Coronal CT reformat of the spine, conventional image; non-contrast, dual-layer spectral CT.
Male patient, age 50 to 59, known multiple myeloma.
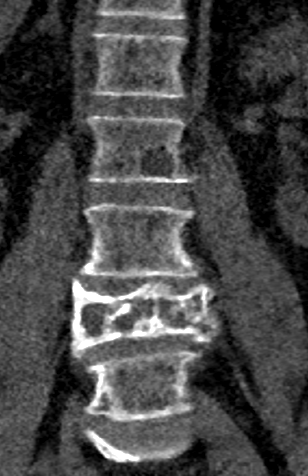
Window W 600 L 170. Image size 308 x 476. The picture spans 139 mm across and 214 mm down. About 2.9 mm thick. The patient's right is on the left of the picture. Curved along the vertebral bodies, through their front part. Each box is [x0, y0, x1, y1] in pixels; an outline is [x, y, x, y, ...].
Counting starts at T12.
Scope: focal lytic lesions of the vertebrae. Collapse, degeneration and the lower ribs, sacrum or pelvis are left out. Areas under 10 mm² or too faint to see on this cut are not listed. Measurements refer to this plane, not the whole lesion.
The image shows T12 to L5.
Vertebrae:
T12: [99, 0, 184, 18]; L1: [93, 33, 186, 96]; L2: [88, 116, 188, 181]; L3: [81, 204, 197, 276]; L4: [72, 281, 217, 353]; L5: [86, 352, 196, 420]
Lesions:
Osteolytic lesion, 10 by 6 mm, at [125, 40, 137, 61].
Osteolytic lesion, 16 by 13 mm, outline [157, 147, 164, 147, 165, 152, 169, 157, 169, 162, 172, 166, 169, 175, 147, 175, 142, 173, 142, 157, 145, 154, 145, 151, 149, 148, 154, 149].
Osteolytic lesion, 16 by 11 mm, seen as 2 separate areas, of which the first was measured, outline [91, 304, 105, 306, 102, 313, 104, 317, 100, 326, 101, 332, 95, 336, 88, 335, 88, 331, 81, 320, 81, 311, 85, 306] and [116, 315, 134, 331].
Osteolytic lesion, 5 by 4 mm, at [161, 301, 169, 311].
Osteolytic lesion, 5 by 2 mm, at [116, 370, 126, 375].